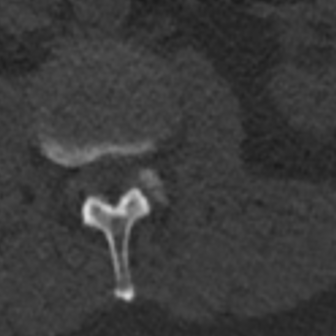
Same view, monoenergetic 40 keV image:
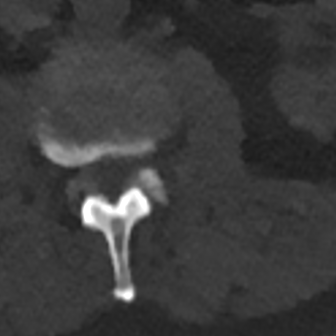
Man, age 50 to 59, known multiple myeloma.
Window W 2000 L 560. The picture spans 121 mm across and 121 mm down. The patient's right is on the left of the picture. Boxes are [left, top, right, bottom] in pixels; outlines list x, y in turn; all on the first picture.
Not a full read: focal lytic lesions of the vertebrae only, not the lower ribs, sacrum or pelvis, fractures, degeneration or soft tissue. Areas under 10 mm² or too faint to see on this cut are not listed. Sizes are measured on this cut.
Top picture: transverse CT image centered on the spine, conventional reconstruction; non-contrast, dual-layer spectral CT.
Region: lumbar spine.
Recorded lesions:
No lytic lesion was outlined on this cut.